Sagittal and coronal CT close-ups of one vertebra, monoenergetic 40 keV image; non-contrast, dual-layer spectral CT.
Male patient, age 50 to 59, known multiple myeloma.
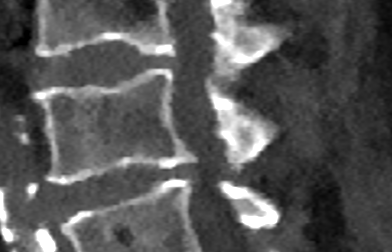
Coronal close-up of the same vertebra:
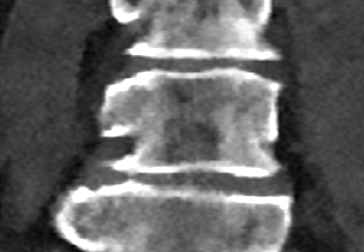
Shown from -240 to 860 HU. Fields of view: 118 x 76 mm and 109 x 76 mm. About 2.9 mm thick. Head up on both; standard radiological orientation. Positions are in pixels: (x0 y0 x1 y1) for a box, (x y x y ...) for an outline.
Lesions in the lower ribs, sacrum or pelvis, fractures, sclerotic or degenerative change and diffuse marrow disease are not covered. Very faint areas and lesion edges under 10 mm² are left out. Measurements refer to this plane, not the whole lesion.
Lumbar spine.
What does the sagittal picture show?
Focal lytic lesion, partly visible, outline (128 0 153 0 157 12 147 14 142 20 134 15 136 10 127 5). 15 mm focal lytic lesion, outline (145 110 156 114 158 124 167 129 171 138 170 151 163 149 159 139 153 142 137 131 136 123). Focal lytic lesion, 7 mm, at (114 225 132 245). Partly visible focal lytic lesion, outline (174 213 181 215 184 228 181 243 184 251 171 251 163 245 172 233).
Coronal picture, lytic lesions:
17 mm focal lytic lesion, seen as 2 separate areas, of which the first was measured, outline (193 119 212 125 218 136 218 143 207 146 202 153 201 144 184 145 175 151 173 160 168 161 168 143 172 139 178 142 179 126 186 125) and (172 84 192 104).